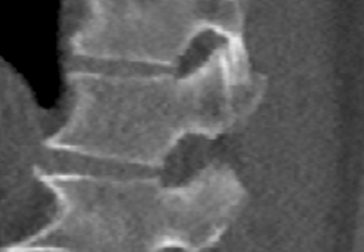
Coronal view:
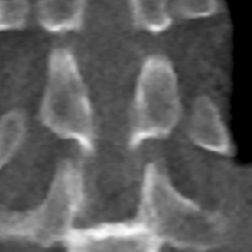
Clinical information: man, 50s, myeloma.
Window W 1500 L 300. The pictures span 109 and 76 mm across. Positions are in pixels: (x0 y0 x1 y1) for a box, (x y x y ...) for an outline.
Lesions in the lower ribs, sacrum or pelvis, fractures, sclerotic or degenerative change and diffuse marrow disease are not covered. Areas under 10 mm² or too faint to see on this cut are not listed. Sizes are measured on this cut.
Sagittal and coronal CT close-ups of one vertebra, conventional image; non-contrast, dual-layer spectral CT.
Region: thoracic and lumbar spine.
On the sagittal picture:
- 7 x 6 mm focal lytic lesion, at (200 97 221 118).
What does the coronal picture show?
- 7 x 5 mm focal lytic lesion, at (53 97 69 118).
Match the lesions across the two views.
The lesion at (200 97 221 118) (sagittal) is the one at (53 97 69 118) (coronal): 6 mm front to back, 5 mm side to side, 6 mm tall.